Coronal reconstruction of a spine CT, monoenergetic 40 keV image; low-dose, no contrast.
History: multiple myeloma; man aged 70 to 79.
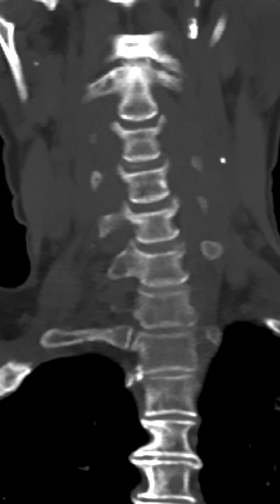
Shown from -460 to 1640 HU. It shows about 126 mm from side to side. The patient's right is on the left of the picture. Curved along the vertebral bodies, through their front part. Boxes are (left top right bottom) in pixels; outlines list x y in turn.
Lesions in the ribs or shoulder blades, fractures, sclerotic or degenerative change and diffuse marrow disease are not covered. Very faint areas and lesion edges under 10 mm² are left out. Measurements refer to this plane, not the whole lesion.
The image shows C1 to T4.
Recorded lesions:
Osteolytic lesion, 0.4 x 0.4 cm, at (134 83 142 91).
In all, one osteolytic lesion on this image.